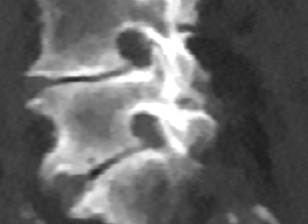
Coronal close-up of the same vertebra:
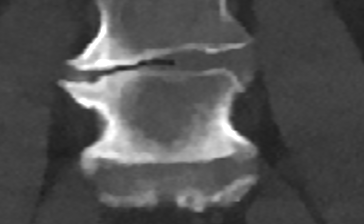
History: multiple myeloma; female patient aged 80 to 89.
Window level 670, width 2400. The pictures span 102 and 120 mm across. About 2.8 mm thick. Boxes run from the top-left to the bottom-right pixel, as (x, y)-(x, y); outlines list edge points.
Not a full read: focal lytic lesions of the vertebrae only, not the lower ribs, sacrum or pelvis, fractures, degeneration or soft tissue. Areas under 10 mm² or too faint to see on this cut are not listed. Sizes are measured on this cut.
Spine CT, one level in sagittal and coronal reformats, 40 keV virtual monoenergetic image; unenhanced low-dose dual-energy scan.
Lumbar spine.
The pictures are centered on L5. Also in view: L3 and L4.
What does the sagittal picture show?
No lytic lesion is recorded on this cut.
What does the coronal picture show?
No lytic lesion is recorded on this cut.